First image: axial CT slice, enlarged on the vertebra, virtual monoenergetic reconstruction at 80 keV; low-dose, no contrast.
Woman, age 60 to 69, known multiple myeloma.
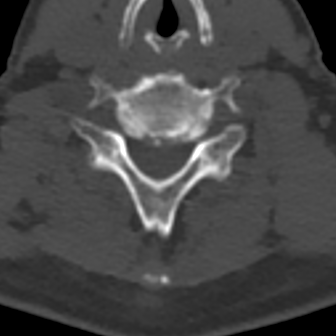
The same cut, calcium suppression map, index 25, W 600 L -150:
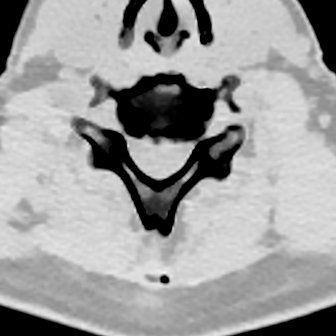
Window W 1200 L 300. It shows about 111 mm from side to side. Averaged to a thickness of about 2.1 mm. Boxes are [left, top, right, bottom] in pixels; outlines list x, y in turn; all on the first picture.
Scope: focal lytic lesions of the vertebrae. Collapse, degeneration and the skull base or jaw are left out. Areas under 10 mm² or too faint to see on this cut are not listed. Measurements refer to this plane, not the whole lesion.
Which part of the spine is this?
The slice lies in the cervical spine.
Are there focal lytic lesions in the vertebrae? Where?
No lytic lesion is recorded on this cut.